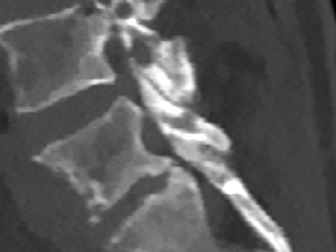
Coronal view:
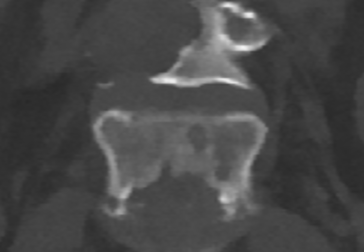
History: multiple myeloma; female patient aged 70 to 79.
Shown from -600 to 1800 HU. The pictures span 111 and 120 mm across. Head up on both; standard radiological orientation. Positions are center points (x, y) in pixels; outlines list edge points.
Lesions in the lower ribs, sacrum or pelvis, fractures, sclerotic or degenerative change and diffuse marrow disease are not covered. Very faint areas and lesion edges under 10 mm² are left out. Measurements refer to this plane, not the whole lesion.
Spine CT, one level in sagittal and coronal reformats, 40 keV virtual monoenergetic image; unenhanced low-dose dual-energy scan.
Region: lumbar spine.
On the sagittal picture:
[{"label": "lytic lesion", "size": "16 by 10 mm", "location": "center (105, 160)"}]
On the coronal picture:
[{"label": "lytic lesion", "size": "24 by 8 mm", "location": "outline (171, 42) (178, 44) (178, 56) (169, 68) (149, 76) (146, 79) (148, 84) (120, 85) (119, 77) (152, 61)"},
{"label": "lytic lesion", "size": "8 by 2 mm", "location": "center (126, 151)"},
{"label": "lytic lesion", "size": "21 by 11 mm", "location": "outline (168, 163) (171, 176) (185, 173) (199, 176) (210, 190) (190, 197) (147, 191) (150, 183) (161, 175)"},
{"label": "lytic lesion", "size": "17 by 12 mm", "location": "in 2 parts (size of the first), outline (214, 140) (254, 140) (251, 145) (238, 146) (235, 148) (236, 152) (226, 156) (231, 167) (225, 179) (219, 179) (215, 175) (220, 161) (216, 157) and center (199, 146)"}]